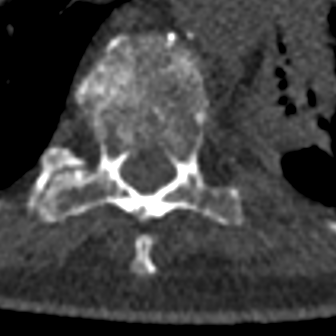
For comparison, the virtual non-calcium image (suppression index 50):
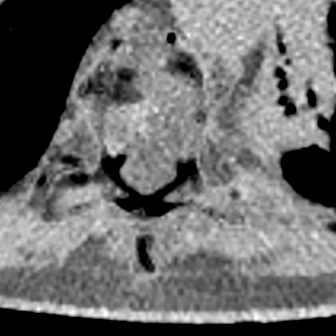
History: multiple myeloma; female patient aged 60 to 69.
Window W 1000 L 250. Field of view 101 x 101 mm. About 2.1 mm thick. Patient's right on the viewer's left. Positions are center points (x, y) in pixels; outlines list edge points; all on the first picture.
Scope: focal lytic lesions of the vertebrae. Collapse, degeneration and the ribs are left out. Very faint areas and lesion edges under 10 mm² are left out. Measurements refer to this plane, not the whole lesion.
First image: transverse CT image centered on the spine, conventional reconstruction; low-dose, no contrast.
The slice lies in the thoracic spine.
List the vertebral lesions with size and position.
Focal lytic lesion, 10 x 4 mm, at center (114, 138).